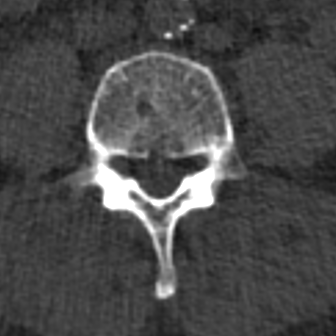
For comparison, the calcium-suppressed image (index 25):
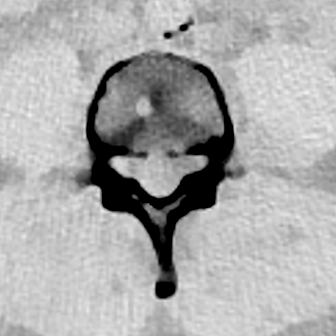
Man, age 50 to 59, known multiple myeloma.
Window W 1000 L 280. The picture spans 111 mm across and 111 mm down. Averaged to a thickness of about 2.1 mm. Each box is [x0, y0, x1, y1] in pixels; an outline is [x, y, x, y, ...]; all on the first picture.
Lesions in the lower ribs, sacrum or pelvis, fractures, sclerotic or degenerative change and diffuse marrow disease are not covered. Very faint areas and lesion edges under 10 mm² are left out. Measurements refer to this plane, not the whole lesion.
First image: transverse CT image centered on the spine, standard (polyenergetic) image; unenhanced low-dose dual-energy scan.
Region: lumbar spine.
Vertebra: [67, 53, 243, 298].
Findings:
0.7 x 0.5 cm osteolytic lesion, at [136, 100, 155, 115].